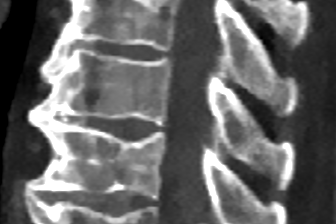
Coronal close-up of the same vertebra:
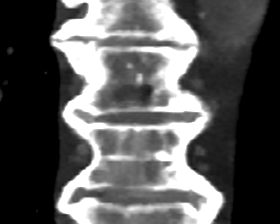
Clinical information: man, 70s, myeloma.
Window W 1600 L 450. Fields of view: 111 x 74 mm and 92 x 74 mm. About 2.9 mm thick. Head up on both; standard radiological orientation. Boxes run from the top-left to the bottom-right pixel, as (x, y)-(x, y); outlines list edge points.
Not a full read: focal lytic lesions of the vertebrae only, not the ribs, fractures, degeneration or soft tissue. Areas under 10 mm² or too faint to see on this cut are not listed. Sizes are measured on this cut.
Two enlarged CT reformats of a vertebra, sagittal then coronal, monoenergetic 40 keV image; non-contrast, dual-layer spectral CT.
The pictures show the thoracic spine.
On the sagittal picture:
- 5 mm focal lytic lesion, at (159, 7)-(170, 20).
- 16 mm focal lytic lesion, at (85, 58)-(101, 106).
- Partly shown focal lytic lesion, at (72, 212)-(87, 223).
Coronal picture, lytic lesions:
- 22 mm focal lytic lesion, at (107, 52)-(160, 105).
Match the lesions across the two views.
The lesion at (85, 58)-(101, 106) (sagittal) is the one at (107, 52)-(160, 105) (coronal): 5 mm front to back, 18 mm side to side, 18 mm tall.